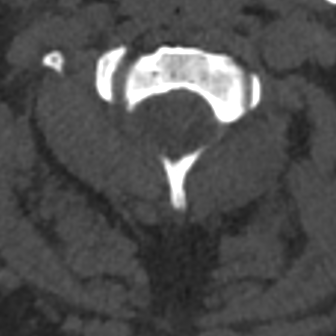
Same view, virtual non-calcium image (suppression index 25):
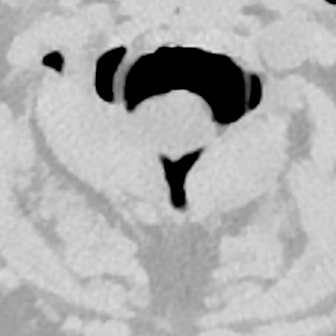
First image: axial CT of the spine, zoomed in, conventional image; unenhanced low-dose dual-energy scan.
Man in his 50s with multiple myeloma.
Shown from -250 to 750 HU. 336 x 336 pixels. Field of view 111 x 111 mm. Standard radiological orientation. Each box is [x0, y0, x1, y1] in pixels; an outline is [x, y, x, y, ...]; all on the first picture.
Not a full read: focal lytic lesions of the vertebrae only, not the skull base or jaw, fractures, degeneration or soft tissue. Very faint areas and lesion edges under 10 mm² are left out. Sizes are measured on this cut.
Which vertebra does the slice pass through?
Levels in the slice: C1 and C2.
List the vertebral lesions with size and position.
No lytic lesion was outlined on this cut.